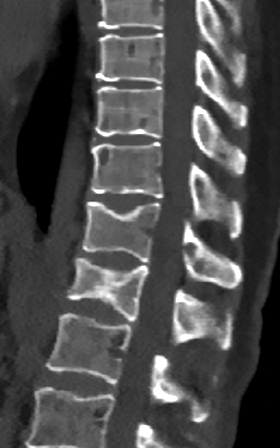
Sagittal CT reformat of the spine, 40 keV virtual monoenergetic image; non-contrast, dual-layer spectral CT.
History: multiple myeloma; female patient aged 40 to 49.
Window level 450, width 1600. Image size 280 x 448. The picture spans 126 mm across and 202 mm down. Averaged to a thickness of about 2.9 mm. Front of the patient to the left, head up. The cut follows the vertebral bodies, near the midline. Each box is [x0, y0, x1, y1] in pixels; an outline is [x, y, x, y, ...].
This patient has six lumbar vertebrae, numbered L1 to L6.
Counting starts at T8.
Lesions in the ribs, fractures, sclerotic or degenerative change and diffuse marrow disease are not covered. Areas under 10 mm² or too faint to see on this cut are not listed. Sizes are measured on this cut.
Vertebrae in view: T8 to L3.
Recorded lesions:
| Label | Size on this cut | Position |
|---|---|---|
| focal lytic lesion | partly visible | [152, 0, 161, 14] |
| focal lytic lesion | 0.6 x 0.3 cm | [128, 43, 134, 55] |
| focal lytic lesion | 0.8 x 0.4 cm | [100, 148, 108, 164] |
| focal lytic lesion | 0.4 x 0.3 cm | [154, 167, 162, 173] |
| focal lytic lesion | 1.7 x 0.8 cm | outline [120, 331, 125, 332, 123, 341, 118, 347, 123, 354, 112, 359, 116, 364, 109, 364, 109, 360, 113, 357, 107, 355, 106, 348, 111, 345, 111, 339, 115, 338] |
| focal lytic lesion | 0.6 x 0.4 cm | [93, 408, 105, 416] |